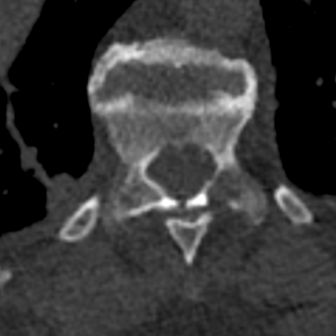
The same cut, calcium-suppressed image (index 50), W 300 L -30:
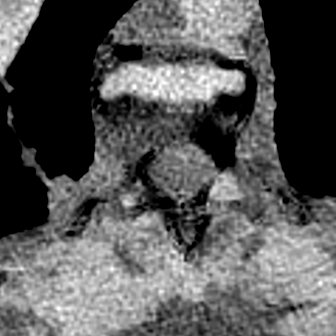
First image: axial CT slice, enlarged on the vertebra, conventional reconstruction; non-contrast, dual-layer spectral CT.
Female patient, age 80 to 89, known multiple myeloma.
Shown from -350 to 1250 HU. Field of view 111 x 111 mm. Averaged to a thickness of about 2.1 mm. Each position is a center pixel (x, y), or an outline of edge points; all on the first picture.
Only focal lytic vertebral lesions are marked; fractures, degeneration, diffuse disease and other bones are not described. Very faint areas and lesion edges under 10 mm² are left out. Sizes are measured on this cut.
The slice lies in the thoracic spine.
The slice cuts parts of T10, T11 and T12.
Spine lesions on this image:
- 0.4 x 0.3 cm osteolytic lesion, at center (127, 200).
- 1.4 x 0.9 cm osteolytic lesion, at center (223, 192).